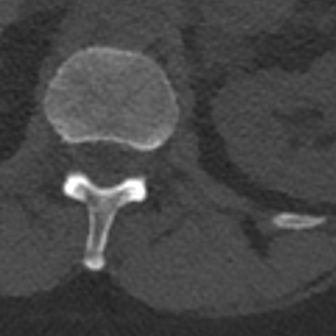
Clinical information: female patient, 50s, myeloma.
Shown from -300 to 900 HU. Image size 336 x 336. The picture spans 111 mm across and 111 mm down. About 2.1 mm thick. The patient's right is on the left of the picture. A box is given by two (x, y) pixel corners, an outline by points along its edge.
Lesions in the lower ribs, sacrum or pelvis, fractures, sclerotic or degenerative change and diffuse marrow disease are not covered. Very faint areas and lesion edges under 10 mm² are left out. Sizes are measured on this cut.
Spine CT, axial close-up, virtual monoenergetic reconstruction at 80 keV; low-dose technique without contrast.
Region: lumbar spine.
The slice passes through L1.
Findings:
No lytic lesion was outlined on this cut.